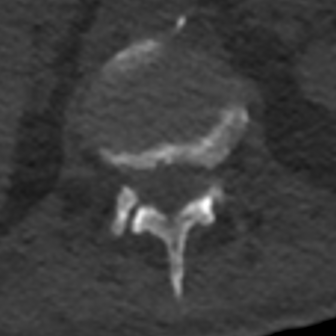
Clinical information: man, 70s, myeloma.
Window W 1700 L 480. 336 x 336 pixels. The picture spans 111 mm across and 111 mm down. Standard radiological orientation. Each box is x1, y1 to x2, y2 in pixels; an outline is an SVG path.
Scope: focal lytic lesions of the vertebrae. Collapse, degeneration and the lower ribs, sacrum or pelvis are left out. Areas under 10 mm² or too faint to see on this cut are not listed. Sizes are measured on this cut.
Spine CT, axial close-up, standard (polyenergetic) image; low-dose, no contrast.
The slice lies in the lumbar spine.
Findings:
No lytic lesion is recorded on this cut.